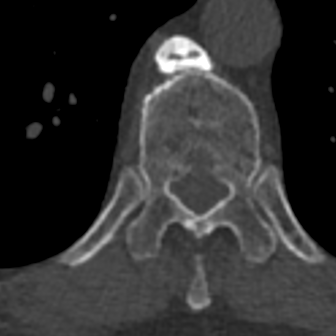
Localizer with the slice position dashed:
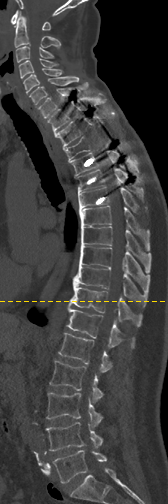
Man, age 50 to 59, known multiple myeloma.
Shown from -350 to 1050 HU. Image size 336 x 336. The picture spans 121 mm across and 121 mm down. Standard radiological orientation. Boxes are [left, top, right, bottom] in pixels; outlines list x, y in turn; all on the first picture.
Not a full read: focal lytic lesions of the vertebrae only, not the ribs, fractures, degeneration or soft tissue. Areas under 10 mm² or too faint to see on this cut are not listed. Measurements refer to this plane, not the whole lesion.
Top picture: axial CT of the spine, zoomed in, conventional image; unenhanced low-dose dual-energy scan.
The slice cuts parts of T10 and T11.
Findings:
Lytic lesion, 5 x 3 mm, at [164, 141, 177, 150].
Total: one lytic lesion.